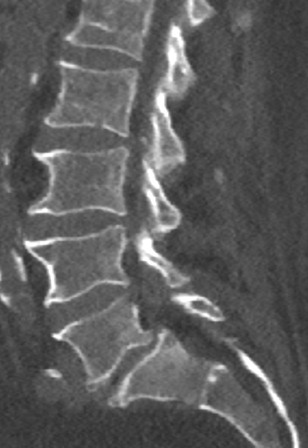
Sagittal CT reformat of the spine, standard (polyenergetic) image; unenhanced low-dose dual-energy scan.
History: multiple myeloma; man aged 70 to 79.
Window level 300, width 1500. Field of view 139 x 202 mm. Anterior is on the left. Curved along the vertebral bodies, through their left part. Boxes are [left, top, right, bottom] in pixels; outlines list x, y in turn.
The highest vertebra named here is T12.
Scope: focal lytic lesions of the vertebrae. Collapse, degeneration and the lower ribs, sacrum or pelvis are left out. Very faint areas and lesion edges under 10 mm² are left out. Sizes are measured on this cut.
The image shows T12 to L5.
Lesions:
No lytic lesion was outlined on this cut.